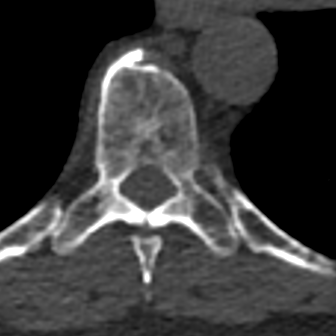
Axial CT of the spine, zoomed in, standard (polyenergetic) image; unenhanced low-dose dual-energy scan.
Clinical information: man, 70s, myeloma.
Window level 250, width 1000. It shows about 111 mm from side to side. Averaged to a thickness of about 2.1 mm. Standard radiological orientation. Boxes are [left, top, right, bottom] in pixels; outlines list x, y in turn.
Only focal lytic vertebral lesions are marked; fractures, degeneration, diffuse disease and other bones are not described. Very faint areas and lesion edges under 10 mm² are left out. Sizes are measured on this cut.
Thoracic spine.
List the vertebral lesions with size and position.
[{"label": "osteolytic lesion", "size": "7 x 4 mm", "location": "in 2 parts (size of the first), [122, 76, 136, 95] and [146, 84, 157, 101]"},
{"label": "osteolytic lesion", "size": "5 x 4 mm", "location": "[140, 141, 151, 154]"},
{"label": "osteolytic lesion", "size": "9 x 7 mm", "location": "outline [174, 123, 177, 124, 180, 136, 173, 148, 165, 148, 158, 136, 158, 130, 162, 126]", "density": "mean about 40 HU"}]